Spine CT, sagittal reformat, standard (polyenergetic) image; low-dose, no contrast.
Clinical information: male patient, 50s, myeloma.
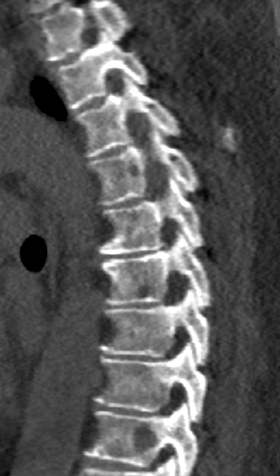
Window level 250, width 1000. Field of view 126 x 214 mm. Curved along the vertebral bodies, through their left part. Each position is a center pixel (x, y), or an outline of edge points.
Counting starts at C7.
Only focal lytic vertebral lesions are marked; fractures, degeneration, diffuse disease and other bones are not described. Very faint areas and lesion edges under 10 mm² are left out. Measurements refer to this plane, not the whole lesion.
Levels shown: C7 to T10.
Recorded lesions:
| Finding | Size | Location |
|---|---|---|
| focal lytic lesion | 7 mm | center (132, 167) |
| focal lytic lesion | 8 mm | center (145, 291) |
| focal lytic lesion | 13 mm | center (144, 436) |